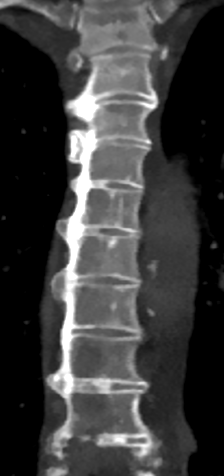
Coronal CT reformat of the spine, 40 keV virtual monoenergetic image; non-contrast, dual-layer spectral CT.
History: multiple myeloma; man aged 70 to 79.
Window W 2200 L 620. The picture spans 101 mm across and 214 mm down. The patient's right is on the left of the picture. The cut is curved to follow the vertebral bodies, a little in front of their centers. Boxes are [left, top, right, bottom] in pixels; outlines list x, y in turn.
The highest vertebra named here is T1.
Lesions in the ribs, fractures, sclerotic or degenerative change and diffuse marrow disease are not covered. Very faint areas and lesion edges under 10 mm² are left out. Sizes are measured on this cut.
The image shows T1 to T10.
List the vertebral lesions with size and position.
| Label | Size on this cut | Position |
|---|---|---|
| lytic lesion | 1.7 x 1.3 cm | [73, 342, 102, 377] |
| lytic lesion | 0.7 x 0.5 cm | [88, 397, 102, 410] |
| lytic lesion | partly visible | outline [63, 448, 96, 451, 100, 448, 106, 450, 131, 448, 133, 457, 129, 462, 131, 475, 67, 475, 69, 467, 64, 461, 61, 462, 67, 454, 62, 450] |